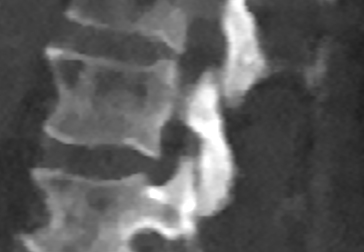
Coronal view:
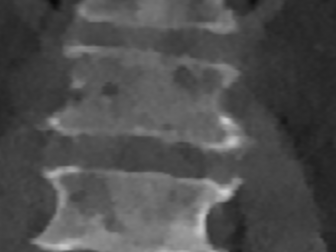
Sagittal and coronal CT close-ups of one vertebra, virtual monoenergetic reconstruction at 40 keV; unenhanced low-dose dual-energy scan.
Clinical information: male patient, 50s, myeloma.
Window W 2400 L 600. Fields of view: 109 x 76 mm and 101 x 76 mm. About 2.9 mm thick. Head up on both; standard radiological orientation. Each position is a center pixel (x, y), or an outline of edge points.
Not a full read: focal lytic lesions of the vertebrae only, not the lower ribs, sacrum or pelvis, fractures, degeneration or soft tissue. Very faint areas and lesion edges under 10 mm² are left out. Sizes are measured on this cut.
Thoracic and lumbar spine.
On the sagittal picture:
Focal osteolytic lesion, partly shown, at center (144, 5). 9 x 7 mm focal osteolytic lesion, at center (71, 73). 10 x 7 mm focal osteolytic lesion, in 2 parts (size of the first), center (109, 82) and center (138, 90). Focal osteolytic lesion, 5 x 3 mm, at center (97, 204).
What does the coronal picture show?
Focal osteolytic lesion, 6 x 4 mm, at center (108, 89). 9 x 6 mm focal osteolytic lesion, at center (185, 78). Focal osteolytic lesion, 5 x 3 mm, at center (78, 195).